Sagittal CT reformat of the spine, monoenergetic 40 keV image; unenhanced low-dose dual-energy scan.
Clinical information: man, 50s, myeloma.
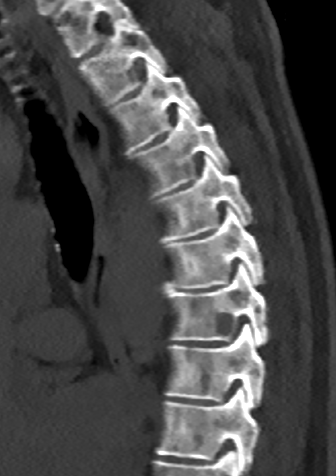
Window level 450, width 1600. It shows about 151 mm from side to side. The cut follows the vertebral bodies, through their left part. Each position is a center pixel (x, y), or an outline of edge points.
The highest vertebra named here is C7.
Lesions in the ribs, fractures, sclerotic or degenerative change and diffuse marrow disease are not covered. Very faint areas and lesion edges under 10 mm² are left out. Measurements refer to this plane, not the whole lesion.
The image shows C7 to T10.
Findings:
- Lytic lesion, 6 x 3 mm, at center (131, 75).
- Lytic lesion, 8 x 4 mm, at center (186, 149).
- Lytic lesion, 10 x 7 mm, at center (224, 324).
- Lytic lesion, 5 x 3 mm, at center (235, 295).
- Lytic lesion, 8 x 3 mm, at center (205, 382).
- Lytic lesion, 5 x 3 mm, at center (197, 439).